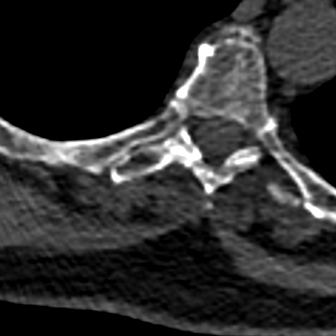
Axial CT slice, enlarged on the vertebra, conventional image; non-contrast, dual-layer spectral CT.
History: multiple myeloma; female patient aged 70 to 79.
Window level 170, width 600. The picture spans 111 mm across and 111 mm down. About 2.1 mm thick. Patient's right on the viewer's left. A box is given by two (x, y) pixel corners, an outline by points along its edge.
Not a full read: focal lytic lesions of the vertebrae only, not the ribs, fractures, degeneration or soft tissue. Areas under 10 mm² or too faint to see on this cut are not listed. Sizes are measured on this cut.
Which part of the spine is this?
Region: thoracic spine.
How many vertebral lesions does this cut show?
Two focal osteolytic lesions.
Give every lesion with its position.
21 x 8 mm focal osteolytic lesion, outline (222, 45) (236, 50) (234, 66) (221, 79) (217, 92) (213, 95) (203, 92) (194, 97) (190, 92) (196, 80) (212, 72) (207, 64).
6 x 3 mm focal osteolytic lesion, at (244, 50)-(254, 66).